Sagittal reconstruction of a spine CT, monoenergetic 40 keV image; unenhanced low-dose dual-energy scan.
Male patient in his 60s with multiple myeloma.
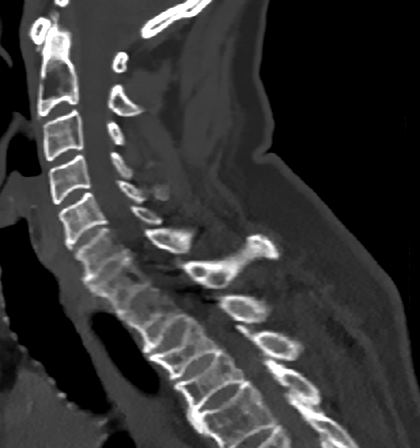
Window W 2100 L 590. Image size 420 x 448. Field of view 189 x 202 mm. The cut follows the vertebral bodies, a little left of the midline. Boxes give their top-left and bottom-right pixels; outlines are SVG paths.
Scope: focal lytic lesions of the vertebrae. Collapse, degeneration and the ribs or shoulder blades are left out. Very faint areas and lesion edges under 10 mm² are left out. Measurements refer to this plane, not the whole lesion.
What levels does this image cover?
The image shows C1 to T5.
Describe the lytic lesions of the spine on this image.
- Lytic lesion, 19 x 12 mm, outline M64 64L67 65V71L69 73V76L66 79L69 84V90L64 91L63 88L60 87L57 89L58 93L55 96L45 99L42 98L46 74L60 68Z.
- Lytic lesion, 12 x 3 mm, at x1=70 y1=117 x2=78 y2=142.
- Lytic lesion, 8 x 3 mm, at x1=124 y1=272 x2=138 y2=281.
- Lytic lesion, 6 x 3 mm, at x1=169 y1=356 x2=181 y2=362.
- Lytic lesion, 5 x 4 mm, at x1=185 y1=346 x2=193 y2=355.
- Lytic lesion, 10 x 7 mm, at x1=185 y1=383 x2=206 y2=400.
- Lytic lesion, 5 x 4 mm, at x1=220 y1=363 x2=229 y2=373.
- Lytic lesion, 18 x 13 mm, outline M235 407L240 409L245 415L247 424L242 428L235 429L236 433L232 437L214 432L209 428L207 417L210 416L216 419L218 414L225 415L226 410Z.